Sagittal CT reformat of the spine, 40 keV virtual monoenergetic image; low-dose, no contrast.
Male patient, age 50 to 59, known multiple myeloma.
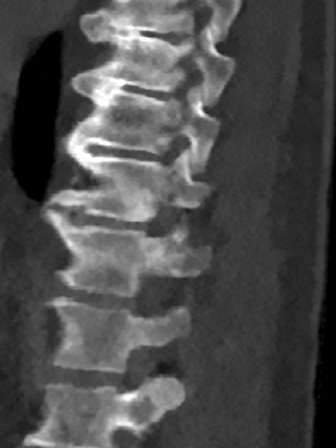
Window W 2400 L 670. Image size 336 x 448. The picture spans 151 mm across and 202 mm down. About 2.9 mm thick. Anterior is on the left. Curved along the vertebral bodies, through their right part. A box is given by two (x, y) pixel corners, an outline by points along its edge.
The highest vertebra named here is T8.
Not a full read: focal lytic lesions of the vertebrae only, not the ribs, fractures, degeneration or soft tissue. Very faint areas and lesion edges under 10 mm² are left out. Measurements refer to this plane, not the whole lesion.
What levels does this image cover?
Vertebrae in view: T8 to L2.
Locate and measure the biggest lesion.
Focal osteolytic lesion, 1.1 x 0.4 cm, at (59, 419)-(69, 441).
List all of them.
Focal osteolytic lesion, 1.1 x 0.4 cm, at (59, 419)-(69, 441).
Focal osteolytic lesion, 0.7 x 0.4 cm, at (81, 411)-(95, 419).